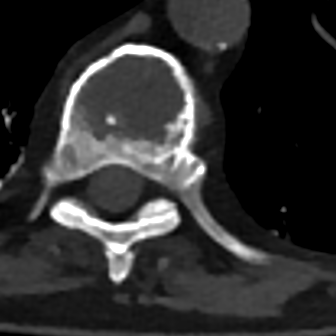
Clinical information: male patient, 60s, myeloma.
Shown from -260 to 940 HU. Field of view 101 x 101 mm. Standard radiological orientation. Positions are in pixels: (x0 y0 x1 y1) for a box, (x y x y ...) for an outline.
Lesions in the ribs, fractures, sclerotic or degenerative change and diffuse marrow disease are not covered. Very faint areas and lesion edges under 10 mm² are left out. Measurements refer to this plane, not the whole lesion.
Axial CT of the spine, zoomed in, virtual monoenergetic reconstruction at 40 keV; low-dose, no contrast.
Region: thoracic spine.
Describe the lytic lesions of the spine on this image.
Focal lytic lesion, 33 x 27 mm, outline (126 54 163 60 183 94 185 104 164 125 162 143 156 138 153 142 119 139 111 133 98 140 86 106 80 105 77 112 77 96 89 77).
Total: one focal lytic lesion.